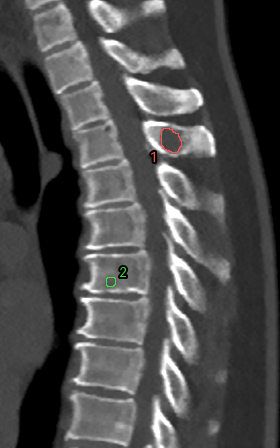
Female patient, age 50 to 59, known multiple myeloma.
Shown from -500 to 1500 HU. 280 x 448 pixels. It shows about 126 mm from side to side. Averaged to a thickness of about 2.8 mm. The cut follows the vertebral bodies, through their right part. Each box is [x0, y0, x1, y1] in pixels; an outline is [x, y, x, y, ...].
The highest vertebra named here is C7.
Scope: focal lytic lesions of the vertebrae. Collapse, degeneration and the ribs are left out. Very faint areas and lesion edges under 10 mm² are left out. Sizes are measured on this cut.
Spine CT, sagittal reformat, monoenergetic 40 keV image; low-dose technique without contrast.
Vertebrae in view: C7 to T10.
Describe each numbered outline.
1. 12 x 8 mm osteolytic lesion, at [162, 129, 180, 151].
2. 4 x 3 mm osteolytic lesion, at [107, 278, 114, 285].